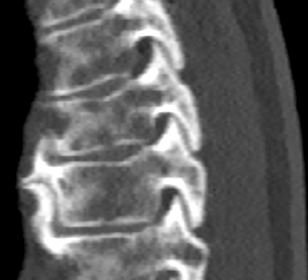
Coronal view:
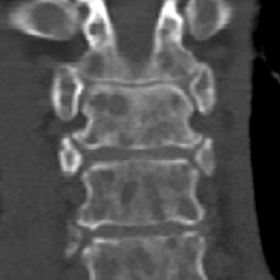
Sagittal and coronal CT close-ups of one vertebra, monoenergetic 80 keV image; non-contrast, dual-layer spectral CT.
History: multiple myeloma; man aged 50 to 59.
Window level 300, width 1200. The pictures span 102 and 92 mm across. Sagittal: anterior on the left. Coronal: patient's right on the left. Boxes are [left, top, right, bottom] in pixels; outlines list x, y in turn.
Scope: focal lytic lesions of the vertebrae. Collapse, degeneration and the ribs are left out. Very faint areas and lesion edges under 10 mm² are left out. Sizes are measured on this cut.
Thoracic spine.
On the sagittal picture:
Focal lytic lesion, 21 mm, outline [84, 40, 102, 42, 105, 47, 103, 51, 111, 58, 117, 58, 123, 52, 128, 53, 131, 57, 128, 69, 99, 73, 81, 84, 77, 83, 72, 78, 75, 69, 90, 68, 102, 52, 101, 50, 90, 51, 83, 47, 81, 44]. Focal lytic lesion, 8 mm, at [103, 16, 128, 35]. Focal lytic lesion, 7 mm, at [81, 101, 102, 111]. 8 mm focal lytic lesion, in 2 parts (size of the first), [130, 117, 150, 139] and [98, 132, 112, 144]. Focal lytic lesion, 12 mm, at [124, 92, 161, 104]. 20 mm focal lytic lesion, at [81, 167, 132, 220].
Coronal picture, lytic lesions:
Focal lytic lesion, 6 mm, at [89, 57, 100, 74]. 6 mm focal lytic lesion, at [159, 53, 172, 68]. Focal lytic lesion, 12 mm, at [90, 95, 126, 114]. Focal lytic lesion, 9 mm, at [146, 122, 171, 141]. 9 mm focal lytic lesion, in 3 parts (size of the first), [94, 171, 114, 195], [121, 182, 136, 206] and [179, 197, 194, 217]. Focal lytic lesion, 10 mm, at [148, 193, 163, 219]. 10 mm focal lytic lesion, in 2 parts (size of the first), [126, 248, 154, 277] and [95, 259, 117, 279].
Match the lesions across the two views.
Sagittal [72, 40, 131, 84] matches coronal [89, 57, 100, 74]; AP 20 mm, transverse 4 mm, craniocaudal 15 mm.
Sagittal [124, 92, 161, 104] matches coronal [90, 95, 126, 114]; AP 12 mm, transverse 12 mm, craniocaudal 6 mm.